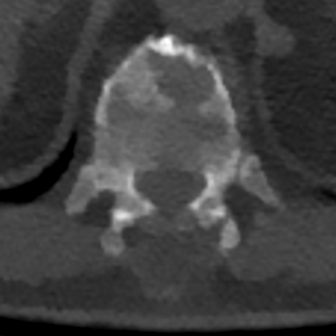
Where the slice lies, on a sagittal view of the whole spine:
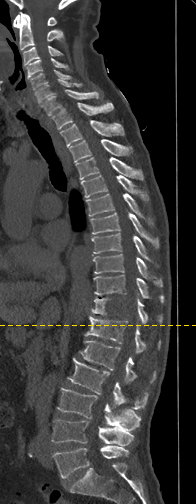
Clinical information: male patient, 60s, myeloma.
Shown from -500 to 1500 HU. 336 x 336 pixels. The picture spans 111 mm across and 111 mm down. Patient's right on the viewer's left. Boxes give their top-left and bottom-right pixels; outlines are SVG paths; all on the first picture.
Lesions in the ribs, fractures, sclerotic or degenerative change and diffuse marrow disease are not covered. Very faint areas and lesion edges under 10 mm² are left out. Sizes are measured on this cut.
Top picture: axial CT of the spine, zoomed in, virtual monoenergetic reconstruction at 40 keV; low-dose technique without contrast.
Level: T12.
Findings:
Osteolytic lesion, 25 by 16 mm, at x1=147 y1=51 x2=213 y2=107.
Summary: one osteolytic lesion.